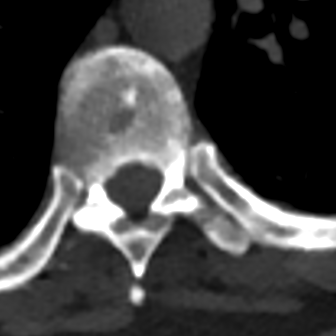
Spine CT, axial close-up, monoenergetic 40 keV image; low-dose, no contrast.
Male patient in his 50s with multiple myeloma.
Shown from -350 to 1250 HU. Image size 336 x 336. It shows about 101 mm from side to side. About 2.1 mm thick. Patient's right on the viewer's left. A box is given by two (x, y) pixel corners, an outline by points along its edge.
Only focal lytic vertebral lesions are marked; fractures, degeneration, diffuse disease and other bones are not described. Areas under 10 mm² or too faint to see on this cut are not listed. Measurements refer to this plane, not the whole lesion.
Region: thoracic spine.
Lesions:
No lytic lesion was outlined on this cut.